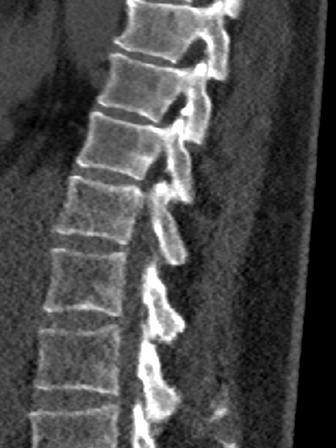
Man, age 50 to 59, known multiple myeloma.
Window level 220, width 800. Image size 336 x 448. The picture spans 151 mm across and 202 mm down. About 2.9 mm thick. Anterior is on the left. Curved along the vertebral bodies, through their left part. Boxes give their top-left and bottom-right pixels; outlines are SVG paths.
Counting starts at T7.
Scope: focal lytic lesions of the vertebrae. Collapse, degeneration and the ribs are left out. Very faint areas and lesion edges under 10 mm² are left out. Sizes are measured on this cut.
Sagittal CT reformat of the spine, standard (polyenergetic) image; unenhanced low-dose dual-energy scan.
Levels shown: T7 to L2.
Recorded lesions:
Lytic lesion, partly visible, at x1=38 y1=438 x2=47 y2=447.